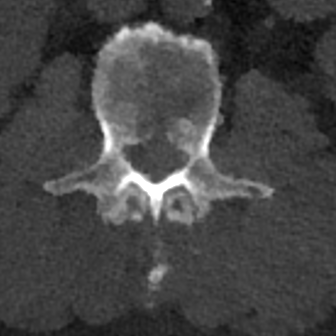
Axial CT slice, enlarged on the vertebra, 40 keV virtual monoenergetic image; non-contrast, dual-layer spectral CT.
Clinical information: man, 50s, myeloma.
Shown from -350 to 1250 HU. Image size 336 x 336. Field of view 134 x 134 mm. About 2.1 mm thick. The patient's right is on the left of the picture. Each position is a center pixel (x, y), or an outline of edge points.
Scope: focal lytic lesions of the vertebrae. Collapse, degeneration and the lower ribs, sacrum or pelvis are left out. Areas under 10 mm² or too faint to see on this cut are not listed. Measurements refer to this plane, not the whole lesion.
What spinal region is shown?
Lumbar spine.
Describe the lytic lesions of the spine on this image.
No lytic lesion is recorded on this cut.